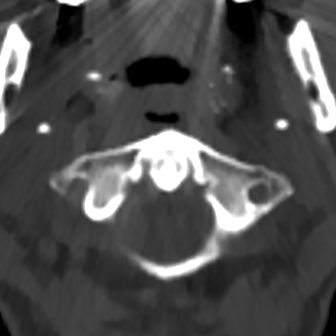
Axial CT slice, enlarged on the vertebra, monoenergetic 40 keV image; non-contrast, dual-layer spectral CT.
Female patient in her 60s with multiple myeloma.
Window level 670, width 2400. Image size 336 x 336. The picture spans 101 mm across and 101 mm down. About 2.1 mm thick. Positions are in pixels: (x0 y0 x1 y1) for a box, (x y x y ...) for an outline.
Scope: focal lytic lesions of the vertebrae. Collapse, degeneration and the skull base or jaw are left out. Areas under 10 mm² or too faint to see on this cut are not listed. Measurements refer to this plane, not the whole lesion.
The slice cuts parts of C1 and C2.
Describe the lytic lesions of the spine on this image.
No lytic lesion is recorded on this cut.